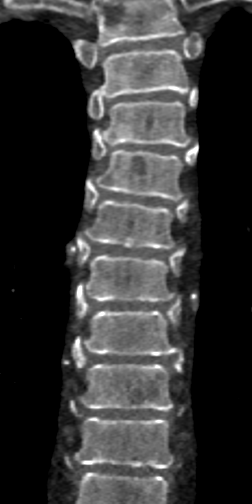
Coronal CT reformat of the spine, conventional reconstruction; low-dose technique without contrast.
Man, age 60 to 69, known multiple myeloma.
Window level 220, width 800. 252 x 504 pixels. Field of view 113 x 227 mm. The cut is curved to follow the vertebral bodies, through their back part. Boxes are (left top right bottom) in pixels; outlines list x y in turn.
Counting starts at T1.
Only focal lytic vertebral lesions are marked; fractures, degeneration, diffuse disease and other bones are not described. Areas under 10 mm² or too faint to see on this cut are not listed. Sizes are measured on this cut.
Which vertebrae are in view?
The image shows T1 to T10.
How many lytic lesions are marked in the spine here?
Three focal osteolytic lesions.
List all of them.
13 by 10 mm focal osteolytic lesion, at (97 3 124 25).
10 by 7 mm focal osteolytic lesion, at (130 156 146 174).
15 by 7 mm focal osteolytic lesion, at (130 385 159 403).